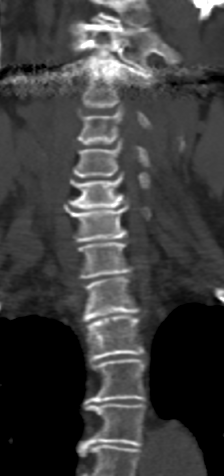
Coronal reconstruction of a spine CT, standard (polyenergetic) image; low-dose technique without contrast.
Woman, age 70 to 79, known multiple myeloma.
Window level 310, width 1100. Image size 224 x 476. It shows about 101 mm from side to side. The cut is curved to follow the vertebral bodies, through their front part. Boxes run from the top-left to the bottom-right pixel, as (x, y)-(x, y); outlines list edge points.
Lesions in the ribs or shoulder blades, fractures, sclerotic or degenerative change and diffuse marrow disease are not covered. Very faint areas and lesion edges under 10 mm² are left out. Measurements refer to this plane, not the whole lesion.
Vertebrae in view: C1 to T5.
Spine lesions on this image:
Focal lytic lesion, partly shown, at (114, 453)-(130, 475).
In all, one focal lytic lesion on this image.